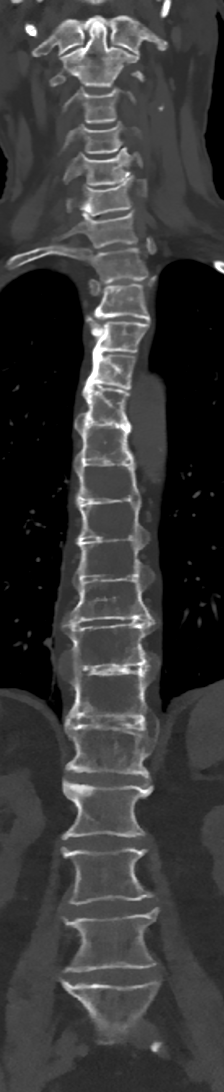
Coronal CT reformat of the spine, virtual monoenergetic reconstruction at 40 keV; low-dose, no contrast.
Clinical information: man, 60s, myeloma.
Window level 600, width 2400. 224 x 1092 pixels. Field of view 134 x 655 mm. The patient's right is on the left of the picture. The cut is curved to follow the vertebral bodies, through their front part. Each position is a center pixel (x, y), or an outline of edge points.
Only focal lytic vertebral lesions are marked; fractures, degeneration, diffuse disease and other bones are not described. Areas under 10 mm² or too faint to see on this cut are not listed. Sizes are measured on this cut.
The image shows C1 to L5.
Lesions:
[{"label": "osteolytic lesion", "size": "11 mm", "location": "center (102, 174)"},
{"label": "osteolytic lesion", "size": "11 mm", "location": "center (113, 397)"},
{"label": "osteolytic lesion", "size": "31 mm", "location": "in 2 parts (size of the first), outline (86, 466) (124, 467) (131, 477) (128, 495) (116, 499) (98, 496) (95, 492) (93, 493) (85, 485) and outline (123, 501) (127, 502) (133, 513) (131, 532) (119, 536) (104, 533) (101, 535) (90, 528) (87, 518) (91, 509) (97, 505)"},
{"label": "osteolytic lesion", "size": "30 mm", "location": "outline (117, 541) (129, 542) (129, 547) (133, 552) (132, 572) (124, 576) (113, 576) (111, 573) (92, 573) (88, 568) (88, 552) (99, 544)"},
{"label": "osteolytic lesion", "size": "31 mm", "location": "outline (120, 581) (131, 582) (136, 594) (132, 603) (124, 611) (119, 609) (117, 605) (118, 598) (116, 595) (111, 597) (101, 597) (100, 595) (93, 597) (92, 599) (88, 599) (85, 595) (93, 587) (95, 588) (98, 586) (106, 590) (109, 582)"},
{"label": "osteolytic lesion", "size": "34 mm", "location": "outline (125, 627) (129, 630) (131, 645) (127, 657) (121, 660) (112, 656) (110, 661) (99, 664) (85, 664) (80, 658) (80, 638) (86, 630) (111, 629) (112, 633) (116, 634) (117, 629) (122, 630)"},
{"label": "osteolytic lesion", "size": "36 mm", "location": "outline (83, 673) (86, 676) (100, 677) (124, 675) (129, 679) (132, 675) (132, 705) (129, 708) (126, 707) (121, 713) (116, 710) (100, 710) (90, 703) (88, 696) (85, 696) (83, 700) (81, 696)"},
{"label": "osteolytic lesion", "size": "33 mm", "location": "outline (92, 729) (111, 730) (119, 734) (125, 733) (134, 736) (134, 749) (129, 751) (131, 754) (129, 765) (127, 765) (127, 755) (118, 741) (113, 743) (112, 767) (105, 764) (99, 766) (96, 762) (99, 757) (97, 754) (94, 755) (93, 759) (87, 760) (88, 755) (81, 748) (81, 740) (83, 735)"}]